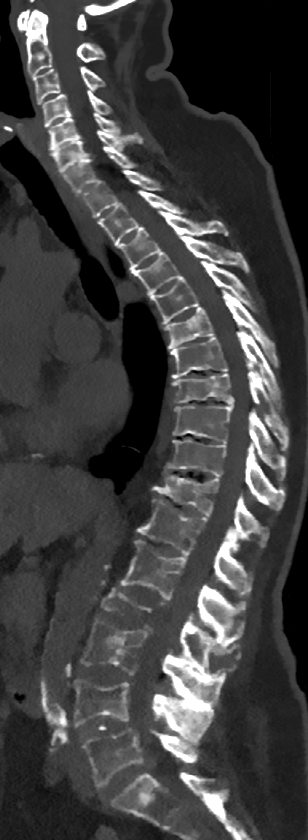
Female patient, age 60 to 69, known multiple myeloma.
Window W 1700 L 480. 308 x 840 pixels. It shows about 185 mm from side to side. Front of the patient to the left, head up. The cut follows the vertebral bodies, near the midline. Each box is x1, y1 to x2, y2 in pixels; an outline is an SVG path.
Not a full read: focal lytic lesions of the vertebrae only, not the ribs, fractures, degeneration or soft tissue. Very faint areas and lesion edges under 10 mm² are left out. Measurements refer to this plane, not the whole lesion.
Spine CT, sagittal reformat, virtual monoenergetic reconstruction at 40 keV; non-contrast, dual-layer spectral CT.
Vertebrae in view: C1 to L5.
Vertebrae:
C1: x1=17 y1=10 x2=85 y2=30
C2: x1=26 y1=10 x2=104 y2=76
C3: x1=33 y1=67 x2=104 y2=103
C4: x1=42 y1=90 x2=110 y2=126
C5: x1=48 y1=112 x2=119 y2=149
C6: x1=52 y1=131 x2=142 y2=171
C7: x1=63 y1=147 x2=134 y2=192
T1: x1=83 y1=170 x2=158 y2=216
T2: x1=99 y1=191 x2=180 y2=245
T3: x1=119 y1=212 x2=227 y2=270
T4: x1=132 y1=237 x2=248 y2=294
T5: x1=152 y1=261 x2=254 y2=322
T6: x1=166 y1=291 x2=275 y2=363
T7: x1=171 y1=332 x2=278 y2=403
T8: x1=174 y1=371 x2=288 y2=449
T9: x1=174 y1=406 x2=285 y2=480
T10: x1=167 y1=439 x2=285 y2=510
T11: x1=153 y1=476 x2=269 y2=546
T12: x1=137 y1=499 x2=253 y2=595
L1: x1=121 y1=541 x2=245 y2=646
L2: x1=102 y1=588 x2=240 y2=675
L3: x1=81 y1=621 x2=224 y2=705
L4: x1=74 y1=680 x2=213 y2=740
L5: x1=83 y1=730 x2=198 y2=785
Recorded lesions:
8 mm focal osteolytic lesion, at x1=32 y1=42 x2=42 y2=53. Focal osteolytic lesion, 5 mm, at x1=38 y1=78 x2=43 y2=85. Focal osteolytic lesion, 6 mm, at x1=61 y1=155 x2=67 y2=163. 5 mm focal osteolytic lesion, at x1=113 y1=231 x2=118 y2=237. 10 mm focal osteolytic lesion, at x1=128 y1=249 x2=139 y2=262. 11 mm focal osteolytic lesion, at x1=141 y1=272 x2=155 y2=286. 12 mm focal osteolytic lesion, at x1=158 y1=298 x2=173 y2=315. Focal osteolytic lesion, 7 mm, at x1=182 y1=382 x2=187 y2=391.
In all, eight focal osteolytic lesions on this image.